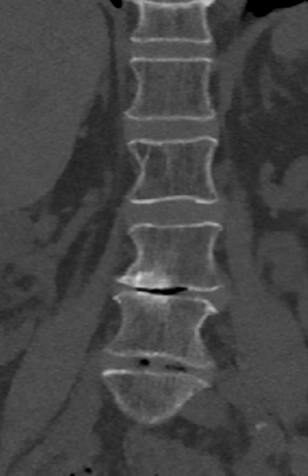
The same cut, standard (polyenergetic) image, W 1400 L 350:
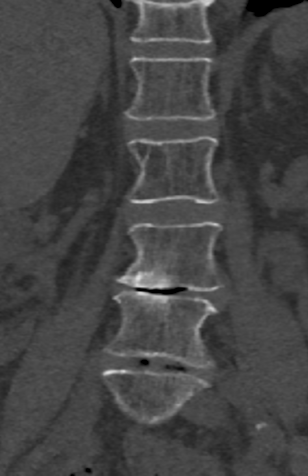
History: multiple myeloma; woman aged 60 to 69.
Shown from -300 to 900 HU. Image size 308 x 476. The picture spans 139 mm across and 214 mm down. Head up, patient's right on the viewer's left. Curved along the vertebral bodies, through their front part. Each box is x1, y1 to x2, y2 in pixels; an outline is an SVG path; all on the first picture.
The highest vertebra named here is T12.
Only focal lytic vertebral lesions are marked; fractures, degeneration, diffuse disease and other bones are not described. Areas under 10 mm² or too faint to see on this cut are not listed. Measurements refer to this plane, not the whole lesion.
First image: coronal CT reformat of the spine, virtual monoenergetic reconstruction at 80 keV; unenhanced low-dose dual-energy scan.
The image shows T12 to L5.
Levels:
T12: x1=131 y1=0 x2=213 y2=43
L1: x1=125 y1=57 x2=215 y2=120
L2: x1=127 y1=137 x2=217 y2=203
L3: x1=119 y1=223 x2=220 y2=290
L4: x1=106 y1=292 x2=215 y2=367
L5: x1=103 y1=369 x2=206 y2=421
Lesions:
9 x 5 mm focal osteolytic lesion, at x1=153 y1=18 x2=166 y2=36. 6 x 4 mm focal osteolytic lesion, at x1=175 y1=12 x2=183 y2=24. 11 x 7 mm focal osteolytic lesion, at x1=186 y1=83 x2=202 y2=104. Focal osteolytic lesion, 15 x 8 mm, seen as 2 separate areas, of which the first was measured, x1=146 y1=147 x2=165 y2=178 and x1=138 y1=144 x2=146 y2=155. 7 x 3 mm focal osteolytic lesion, at x1=186 y1=159 x2=193 y2=174. Focal osteolytic lesion, 9 x 6 mm, at x1=120 y1=375 x2=133 y2=393.
In all, six focal osteolytic lesions on this image. The largest measures 15 x 8 mm.